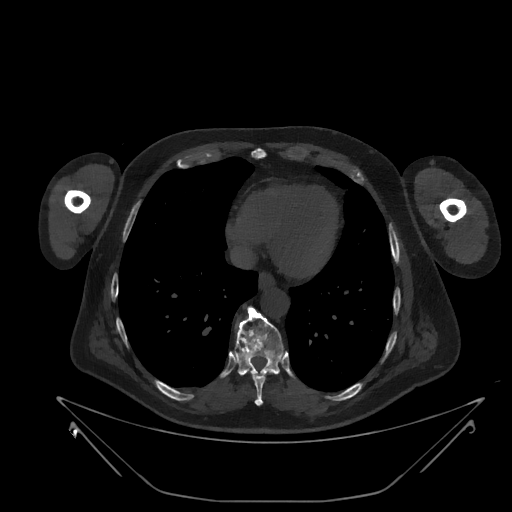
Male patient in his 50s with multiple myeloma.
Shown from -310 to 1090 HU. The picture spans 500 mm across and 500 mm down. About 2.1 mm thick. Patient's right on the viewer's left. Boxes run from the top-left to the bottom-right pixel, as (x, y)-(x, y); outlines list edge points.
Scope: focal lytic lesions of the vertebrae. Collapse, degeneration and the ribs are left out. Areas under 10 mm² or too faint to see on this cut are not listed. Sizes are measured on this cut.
Transverse CT image of the body, 40 keV virtual monoenergetic image; low-dose technique without contrast.
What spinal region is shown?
The slice lies in the thoracic spine.
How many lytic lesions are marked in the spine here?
Four focal lytic lesions.
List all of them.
- 0.5 x 0.4 cm focal lytic lesion, at (236, 348)-(239, 352).
- 0.8 x 0.4 cm focal lytic lesion, at (239, 340)-(244, 346).
- 1.8 x 0.7 cm focal lytic lesion, at (244, 319)-(259, 330).
- 0.6 x 0.4 cm focal lytic lesion, at (269, 329)-(273, 333).